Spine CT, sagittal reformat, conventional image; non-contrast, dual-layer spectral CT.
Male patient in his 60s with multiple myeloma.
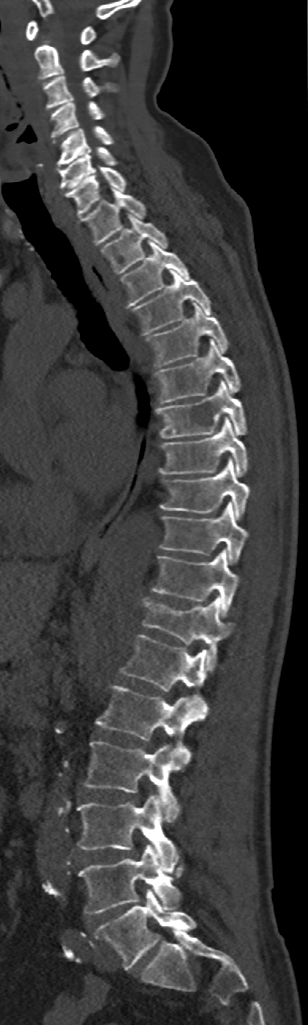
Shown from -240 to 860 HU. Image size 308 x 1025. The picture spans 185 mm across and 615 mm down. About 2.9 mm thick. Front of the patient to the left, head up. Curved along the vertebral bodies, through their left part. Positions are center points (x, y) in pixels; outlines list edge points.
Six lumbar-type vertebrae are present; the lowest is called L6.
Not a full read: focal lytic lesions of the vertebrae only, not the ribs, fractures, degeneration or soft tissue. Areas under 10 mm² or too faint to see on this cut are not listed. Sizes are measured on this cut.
The image shows C1 to L6.
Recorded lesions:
0.7 x 0.5 cm focal lytic lesion, at center (119, 259). 1.3 x 0.6 cm focal lytic lesion, at center (180, 379). 1.8 x 1.4 cm focal lytic lesion, at center (202, 413).
Total: three focal lytic lesions. The largest measures 1.8 x 1.4 cm.